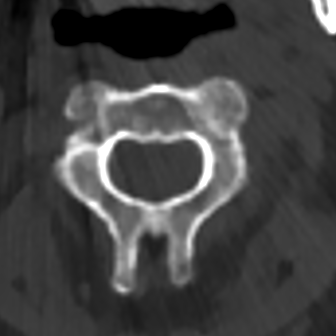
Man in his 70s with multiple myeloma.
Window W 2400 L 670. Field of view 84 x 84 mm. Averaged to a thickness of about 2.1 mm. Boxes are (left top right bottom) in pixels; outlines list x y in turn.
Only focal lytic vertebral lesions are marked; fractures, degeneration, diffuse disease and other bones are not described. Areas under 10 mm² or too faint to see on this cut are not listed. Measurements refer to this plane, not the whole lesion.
Axial CT of the spine, zoomed in, 40 keV virtual monoenergetic image; unenhanced low-dose dual-energy scan.
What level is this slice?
The slice passes through C2.
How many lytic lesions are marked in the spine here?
One lytic lesion.
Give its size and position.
16 x 8 mm lytic lesion, at (130 96 192 127).